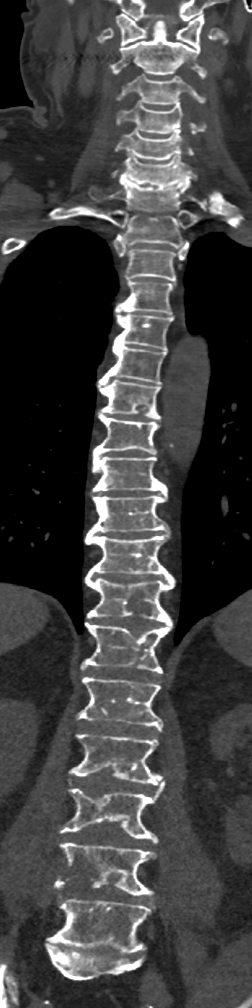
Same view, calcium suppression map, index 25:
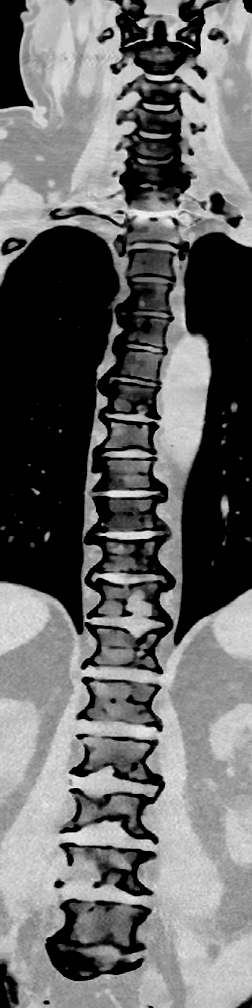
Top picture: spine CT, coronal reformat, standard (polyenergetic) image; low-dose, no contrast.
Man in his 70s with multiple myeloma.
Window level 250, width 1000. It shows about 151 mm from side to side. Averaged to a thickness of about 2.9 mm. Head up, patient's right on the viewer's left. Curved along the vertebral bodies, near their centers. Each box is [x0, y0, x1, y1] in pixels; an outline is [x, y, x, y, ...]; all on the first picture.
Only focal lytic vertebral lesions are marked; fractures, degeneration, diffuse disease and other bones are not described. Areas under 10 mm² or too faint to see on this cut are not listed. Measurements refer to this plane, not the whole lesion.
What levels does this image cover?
Levels shown: C1 to L5.
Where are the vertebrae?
C1: [97, 13, 226, 50]; C2: [111, 28, 205, 77]; C3: [119, 74, 203, 104]; C4: [117, 102, 204, 133]; C5: [116, 129, 193, 159]; C6: [112, 154, 196, 186]; C7: [90, 177, 188, 210]; T1: [124, 216, 182, 247]; T2: [126, 249, 175, 280]; T3: [118, 281, 172, 313]; T4: [113, 315, 172, 349]; T5: [100, 346, 165, 383]; T6: [100, 380, 159, 418]; T7: [93, 416, 157, 455]; T8: [93, 456, 167, 494]; T9: [87, 496, 168, 536]; T10: [85, 536, 173, 581]; T11: [85, 580, 173, 624]; T12: [80, 623, 170, 673]; L1: [77, 678, 162, 729]; L2: [69, 735, 160, 784]; L3: [61, 789, 157, 842]; L4: [55, 844, 156, 895]; L5: [48, 899, 150, 952]
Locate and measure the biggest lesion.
23 by 15 mm osteolytic lesion, in 2 parts (size of the first), [69, 851, 99, 884] and [108, 850, 131, 870]; attenuation near 60 HU.
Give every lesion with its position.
- 12 by 3 mm osteolytic lesion, at [156, 54, 174, 59].
- 7 by 4 mm osteolytic lesion, at [137, 109, 144, 118].
- 6 by 4 mm osteolytic lesion, at [141, 145, 147, 153].
- 8 by 6 mm osteolytic lesion, at [163, 219, 174, 229].
- 6 by 4 mm osteolytic lesion, at [169, 236, 178, 242].
- 17 by 14 mm osteolytic lesion, at [126, 591, 151, 615]; attenuation near 70 HU.
- 13 by 8 mm osteolytic lesion, at [80, 804, 95, 820]; attenuation near 70 HU.
- 23 by 15 mm osteolytic lesion, in 2 parts (size of the first), [69, 851, 99, 884] and [108, 850, 131, 870]; attenuation near 60 HU.